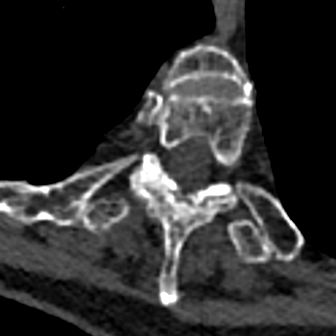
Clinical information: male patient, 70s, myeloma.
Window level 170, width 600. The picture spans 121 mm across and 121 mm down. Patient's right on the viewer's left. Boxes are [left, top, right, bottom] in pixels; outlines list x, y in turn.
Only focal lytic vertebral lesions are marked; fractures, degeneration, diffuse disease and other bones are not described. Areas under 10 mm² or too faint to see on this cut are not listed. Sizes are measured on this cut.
Axial CT slice, enlarged on the vertebra, standard (polyenergetic) image; unenhanced low-dose dual-energy scan.
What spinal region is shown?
Thoracic spine.
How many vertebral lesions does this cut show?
Three focal osteolytic lesions.
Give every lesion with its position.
5 mm focal osteolytic lesion, at [187, 57, 199, 70].
6 mm focal osteolytic lesion, at [209, 54, 223, 67].
12 mm focal osteolytic lesion, outline [217, 120, 223, 120, 224, 126, 229, 129, 228, 148, 218, 146, 224, 137, 220, 127, 215, 132, 210, 132, 206, 128, 210, 122].